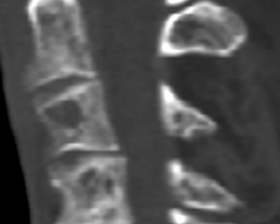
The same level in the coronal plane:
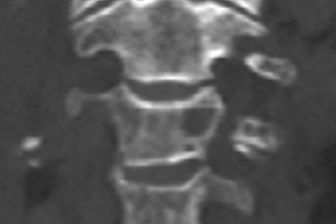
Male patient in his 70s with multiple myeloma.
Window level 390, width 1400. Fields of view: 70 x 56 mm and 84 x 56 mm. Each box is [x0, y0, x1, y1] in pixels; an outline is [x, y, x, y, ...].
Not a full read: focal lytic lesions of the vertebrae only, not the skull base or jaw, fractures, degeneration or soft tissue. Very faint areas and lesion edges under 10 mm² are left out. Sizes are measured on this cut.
Spine CT, one level in sagittal and coronal reformats, standard (polyenergetic) image; low-dose technique without contrast.
Cervical spine.
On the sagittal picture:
9 by 7 mm lytic lesion, outline [66, 100, 72, 100, 78, 106, 78, 122, 73, 127, 57, 123, 45, 113].
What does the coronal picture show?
7 by 3 mm lytic lesion, at [116, 104, 136, 123].
9 by 6 mm lytic lesion, outline [189, 108, 210, 108, 213, 111, 208, 126, 198, 134, 190, 134, 183, 128, 183, 117].
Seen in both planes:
Sagittal [45, 100, 78, 127] matches coronal [183, 108, 213, 134]; AP 8 mm, transverse 8 mm, craniocaudal 7 mm.